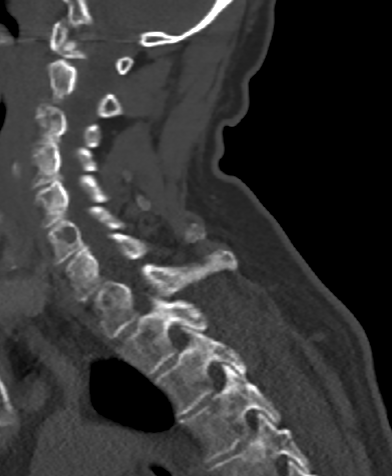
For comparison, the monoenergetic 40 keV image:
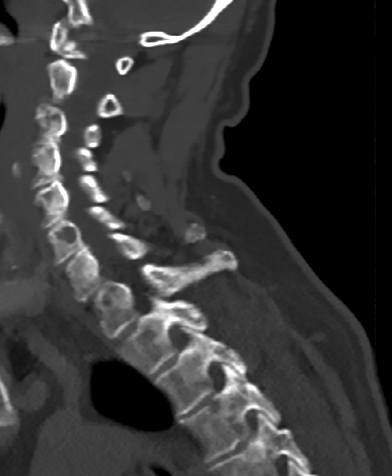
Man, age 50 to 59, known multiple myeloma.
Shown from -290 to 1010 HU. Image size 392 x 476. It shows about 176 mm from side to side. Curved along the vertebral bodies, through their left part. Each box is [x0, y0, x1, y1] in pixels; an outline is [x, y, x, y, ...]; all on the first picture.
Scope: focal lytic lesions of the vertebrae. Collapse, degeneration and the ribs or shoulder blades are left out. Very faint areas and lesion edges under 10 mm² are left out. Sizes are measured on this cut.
Top picture: spine CT, sagittal reformat, standard (polyenergetic) image; unenhanced low-dose dual-energy scan.
Vertebrae in view: C1 to T6.
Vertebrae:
C1: [51, 21, 132, 75]
C2: [49, 60, 121, 116]
C3: [36, 106, 100, 146]
C4: [32, 144, 95, 186]
C5: [36, 176, 145, 223]
C6: [49, 207, 121, 263]
C7: [66, 229, 202, 300]
T1: [94, 250, 236, 337]
T2: [120, 299, 206, 374]
T3: [156, 335, 245, 413]
T4: [184, 366, 278, 459]
T5: [212, 414, 308, 475]
T6: [289, 462, 313, 475]
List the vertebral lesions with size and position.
Focal osteolytic lesion, 0.6 x 0.2 cm, at [46, 113, 59, 117]. Focal osteolytic lesion, 0.8 x 0.7 cm, at [57, 227, 75, 242]. Focal osteolytic lesion, 1.6 x 0.9 cm, outline [147, 326, 155, 333, 152, 341, 148, 344, 148, 347, 152, 353, 156, 352, 153, 345, 159, 347, 160, 356, 157, 360, 153, 360, 146, 350, 138, 344, 138, 338]. Focal osteolytic lesion, 1.5 x 0.6 cm, outline [171, 373, 176, 373, 182, 379, 181, 384, 188, 390, 191, 397, 188, 402, 179, 397, 174, 382, 168, 379]. Focal osteolytic lesion, 0.7 x 0.3 cm, at [194, 381, 208, 387]. Focal osteolytic lesion, 0.6 x 0.5 cm, at [209, 401, 219, 411]. Focal osteolytic lesion, 1.0 x 0.4 cm, at [228, 417, 243, 434].
Total: seven focal osteolytic lesions.